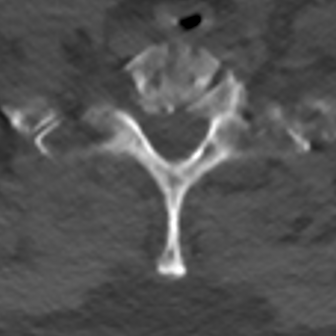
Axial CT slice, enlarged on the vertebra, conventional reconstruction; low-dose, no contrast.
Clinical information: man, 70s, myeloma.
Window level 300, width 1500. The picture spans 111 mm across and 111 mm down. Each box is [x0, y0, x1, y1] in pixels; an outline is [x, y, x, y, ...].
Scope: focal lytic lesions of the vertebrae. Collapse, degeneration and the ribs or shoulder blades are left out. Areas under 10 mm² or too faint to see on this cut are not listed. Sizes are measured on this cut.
The slice lies in the cervical and thoracic spine.
The vertebra's cross-section is at [35, 88, 309, 276].
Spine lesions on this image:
1.6 x 0.7 cm focal osteolytic lesion, outline [170, 43, 176, 45, 178, 52, 176, 73, 171, 78, 163, 75, 161, 83, 154, 86, 151, 79, 154, 73, 165, 65].
In all, one focal osteolytic lesion on this image.